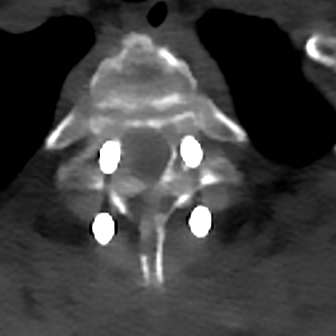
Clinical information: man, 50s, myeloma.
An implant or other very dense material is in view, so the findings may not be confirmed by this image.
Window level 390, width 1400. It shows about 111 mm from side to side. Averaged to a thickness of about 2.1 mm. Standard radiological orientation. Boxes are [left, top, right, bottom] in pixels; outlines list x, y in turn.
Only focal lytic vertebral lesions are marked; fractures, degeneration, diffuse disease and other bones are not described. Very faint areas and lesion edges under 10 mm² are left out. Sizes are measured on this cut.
Axial CT of the spine, zoomed in, virtual monoenergetic reconstruction at 40 keV; low-dose, no contrast.
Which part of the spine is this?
Thoracic spine.
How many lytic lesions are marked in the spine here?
No lytic lesion was outlined on this cut.